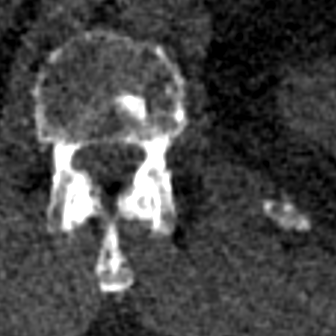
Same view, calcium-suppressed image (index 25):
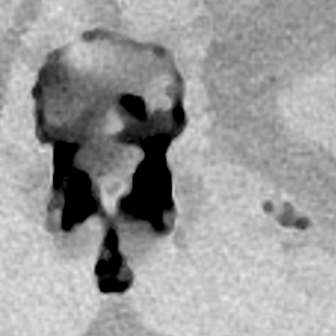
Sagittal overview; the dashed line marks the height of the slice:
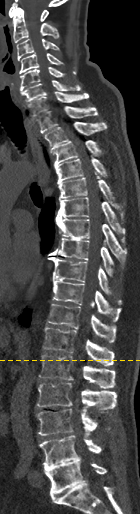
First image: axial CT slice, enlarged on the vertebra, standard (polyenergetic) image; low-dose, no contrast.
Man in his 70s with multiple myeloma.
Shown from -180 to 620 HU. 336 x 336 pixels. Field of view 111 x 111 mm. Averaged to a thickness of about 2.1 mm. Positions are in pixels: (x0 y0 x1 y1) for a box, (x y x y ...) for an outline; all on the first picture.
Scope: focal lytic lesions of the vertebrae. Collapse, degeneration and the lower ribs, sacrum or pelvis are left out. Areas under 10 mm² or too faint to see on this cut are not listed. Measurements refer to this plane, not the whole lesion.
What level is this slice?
Levels in the slice: T12 and L1.
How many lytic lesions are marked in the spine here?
Four focal osteolytic lesions.
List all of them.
- 10 x 7 mm focal osteolytic lesion, at (71 41 95 65); attenuation near -10 HU.
- 9 x 6 mm focal osteolytic lesion, at (104 108 123 133).
- 4 x 3 mm focal osteolytic lesion, at (142 50 152 62).
- 12 x 9 mm focal osteolytic lesion, at (145 75 171 110); attenuation near 20 HU.